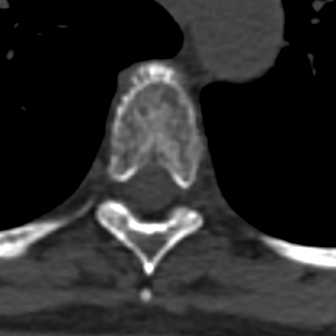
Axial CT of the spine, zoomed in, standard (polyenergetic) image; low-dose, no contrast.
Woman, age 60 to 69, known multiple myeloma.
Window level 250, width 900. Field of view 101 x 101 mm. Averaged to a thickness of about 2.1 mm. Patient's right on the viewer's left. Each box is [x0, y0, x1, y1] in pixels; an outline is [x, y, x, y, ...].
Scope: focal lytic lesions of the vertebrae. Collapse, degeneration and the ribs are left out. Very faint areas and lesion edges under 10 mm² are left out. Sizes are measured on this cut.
Thoracic spine.
Spine lesions on this image:
- 7 mm focal osteolytic lesion, at [163, 87, 177, 108].